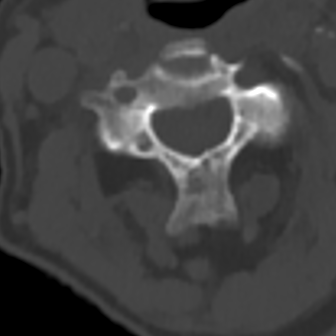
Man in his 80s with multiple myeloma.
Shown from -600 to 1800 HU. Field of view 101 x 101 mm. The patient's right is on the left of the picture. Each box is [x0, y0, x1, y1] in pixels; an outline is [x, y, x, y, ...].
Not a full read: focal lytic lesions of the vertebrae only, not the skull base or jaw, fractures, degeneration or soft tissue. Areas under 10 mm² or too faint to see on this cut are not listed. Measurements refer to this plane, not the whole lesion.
Spine CT, axial close-up, monoenergetic 40 keV image; non-contrast, dual-layer spectral CT.
Cervical spine.
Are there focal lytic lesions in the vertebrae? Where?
No lytic lesion was outlined on this cut.